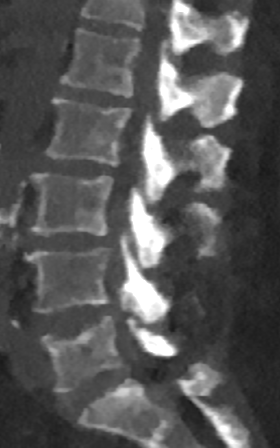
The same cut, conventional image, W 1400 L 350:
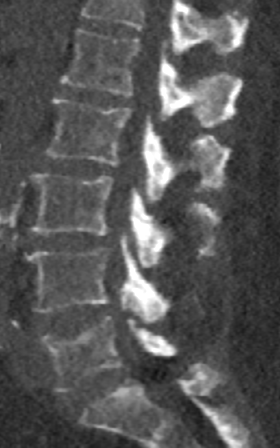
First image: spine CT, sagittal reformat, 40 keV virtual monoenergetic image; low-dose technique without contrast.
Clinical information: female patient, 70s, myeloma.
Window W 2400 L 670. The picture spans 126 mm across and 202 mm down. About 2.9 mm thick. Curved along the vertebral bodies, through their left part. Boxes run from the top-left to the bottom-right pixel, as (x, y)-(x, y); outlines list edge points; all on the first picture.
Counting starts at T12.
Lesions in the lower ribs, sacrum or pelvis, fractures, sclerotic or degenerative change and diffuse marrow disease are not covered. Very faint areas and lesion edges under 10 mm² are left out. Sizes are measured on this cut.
Vertebrae in view: T12 to L5.
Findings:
- Focal lytic lesion, 0.5 x 0.4 cm, at (81, 347)-(91, 355).